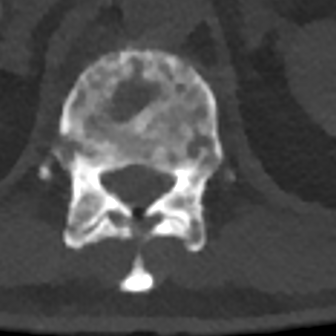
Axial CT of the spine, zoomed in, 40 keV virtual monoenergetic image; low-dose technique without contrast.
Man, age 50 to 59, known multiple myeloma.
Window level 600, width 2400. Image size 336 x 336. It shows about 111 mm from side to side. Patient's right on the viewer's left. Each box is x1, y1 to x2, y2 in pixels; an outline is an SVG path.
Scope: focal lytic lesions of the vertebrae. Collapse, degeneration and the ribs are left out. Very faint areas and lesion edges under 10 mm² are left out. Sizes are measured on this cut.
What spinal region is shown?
Thoracic spine.
The slice cuts parts of T11 and T12.
T12 lies at x1=54 y1=49 x2=220 y2=250.
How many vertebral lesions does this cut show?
Three focal lytic lesions.
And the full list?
8 mm focal lytic lesion, in 2 parts (size of the first), x1=60 y1=141 x2=82 y2=158 and x1=75 y1=92 x2=85 y2=106.
7 mm focal lytic lesion, at x1=132 y1=58 x2=143 y2=77.
10 mm focal lytic lesion, outline M194 127L211 142L212 147L208 149L200 146L197 154L189 155L187 145L195 139Z.